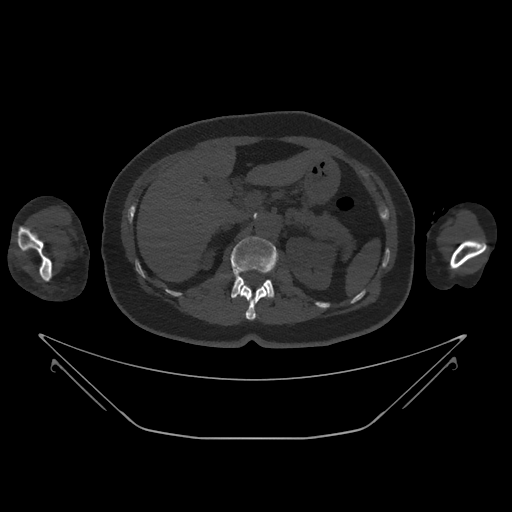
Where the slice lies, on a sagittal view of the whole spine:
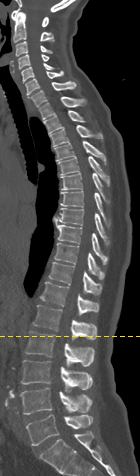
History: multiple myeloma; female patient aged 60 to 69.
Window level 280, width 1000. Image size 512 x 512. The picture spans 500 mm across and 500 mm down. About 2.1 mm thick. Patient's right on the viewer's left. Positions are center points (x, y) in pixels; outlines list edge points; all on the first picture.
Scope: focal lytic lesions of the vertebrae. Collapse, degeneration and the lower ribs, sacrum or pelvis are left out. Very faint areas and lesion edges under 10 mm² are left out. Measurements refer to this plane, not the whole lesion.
Top picture: axial CT slice of the trunk, monoenergetic 80 keV image; low-dose technique without contrast.
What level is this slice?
The slice cuts parts of L1 and L2.
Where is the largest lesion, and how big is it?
No lytic lesion was outlined on this cut.